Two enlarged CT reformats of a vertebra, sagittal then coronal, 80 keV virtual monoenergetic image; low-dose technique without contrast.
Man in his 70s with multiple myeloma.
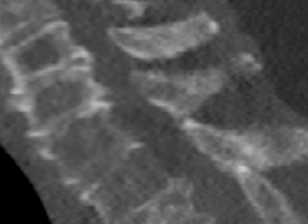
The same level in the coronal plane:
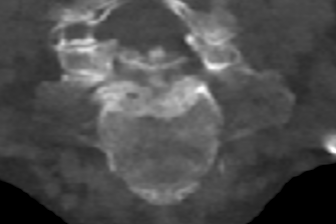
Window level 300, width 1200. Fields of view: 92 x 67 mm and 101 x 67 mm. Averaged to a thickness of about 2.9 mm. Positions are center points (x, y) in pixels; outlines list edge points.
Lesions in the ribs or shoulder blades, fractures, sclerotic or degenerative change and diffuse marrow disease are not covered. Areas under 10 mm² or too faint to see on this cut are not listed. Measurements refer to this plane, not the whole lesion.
The pictures show the cervical and thoracic spine.
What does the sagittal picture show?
Osteolytic lesion, 13 x 9 mm, at center (39, 51).
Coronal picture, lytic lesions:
No focal lytic lesion is marked on this image.